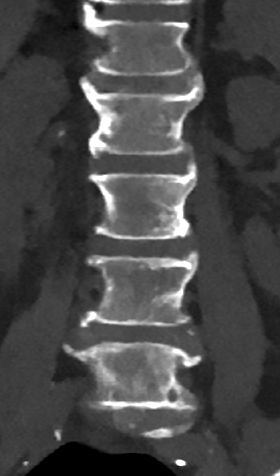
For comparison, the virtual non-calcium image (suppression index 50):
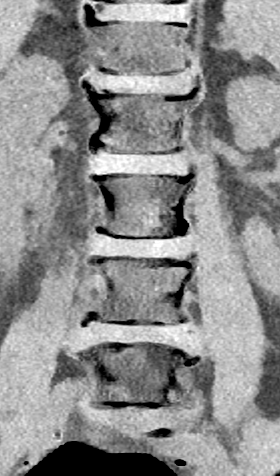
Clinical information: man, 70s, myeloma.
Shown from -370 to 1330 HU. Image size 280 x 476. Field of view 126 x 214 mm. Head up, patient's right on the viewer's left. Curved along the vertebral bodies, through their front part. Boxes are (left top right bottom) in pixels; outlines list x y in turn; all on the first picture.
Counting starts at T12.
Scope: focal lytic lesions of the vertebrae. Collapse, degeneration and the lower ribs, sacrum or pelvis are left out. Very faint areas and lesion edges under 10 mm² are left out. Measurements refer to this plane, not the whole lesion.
Top picture: coronal reconstruction of a spine CT, 40 keV virtual monoenergetic image; low-dose, no contrast.
Levels shown: T12 to L5.
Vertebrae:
T12: (90 0 189 3); L1: (85 7 194 74); L2: (81 81 202 156); L3: (90 166 196 239); L4: (81 253 196 325); L5: (66 343 200 408)
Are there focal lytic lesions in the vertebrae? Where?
No lytic lesion is recorded on this cut.